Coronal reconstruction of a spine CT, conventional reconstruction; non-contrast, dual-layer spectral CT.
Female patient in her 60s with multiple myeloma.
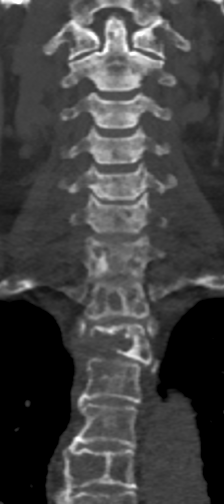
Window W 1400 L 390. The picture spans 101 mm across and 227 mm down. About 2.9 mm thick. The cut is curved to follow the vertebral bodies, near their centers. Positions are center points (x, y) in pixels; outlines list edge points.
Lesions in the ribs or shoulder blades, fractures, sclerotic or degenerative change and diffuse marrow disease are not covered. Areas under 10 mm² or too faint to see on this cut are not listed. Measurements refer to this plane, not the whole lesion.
Levels shown: C1 to T6.
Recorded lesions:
Osteolytic lesion, 0.8 x 0.3 cm, at center (69, 39). Osteolytic lesion, 0.6 x 0.4 cm, at center (100, 251). Osteolytic lesion, 1.3 x 1.0 cm, in 2 parts (size of the first), center (107, 298) and center (131, 297). Osteolytic lesion, 1.7 x 0.8 cm, at center (113, 340). Osteolytic lesion, 1.3 x 0.8 cm, in 2 parts (size of the first), center (98, 377) and center (128, 388). 1.0 x 0.6 cm osteolytic lesion, at center (123, 421). 1.7 x 1.2 cm osteolytic lesion, in 2 parts (size of the first), center (87, 467) and center (118, 468).
Summary: seven osteolytic lesions.